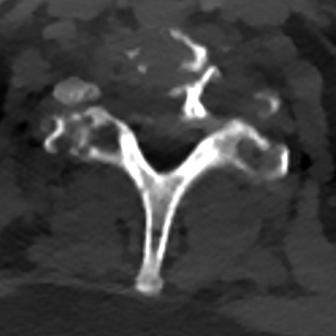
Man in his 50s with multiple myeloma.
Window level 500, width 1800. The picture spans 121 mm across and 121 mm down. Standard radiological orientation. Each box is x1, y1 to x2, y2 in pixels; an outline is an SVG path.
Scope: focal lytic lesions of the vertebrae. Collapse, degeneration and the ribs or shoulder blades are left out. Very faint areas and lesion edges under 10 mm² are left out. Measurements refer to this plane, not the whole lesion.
Axial CT of the spine, zoomed in, 40 keV virtual monoenergetic image; non-contrast, dual-layer spectral CT.
Cervical and thoracic spine.
The slice cuts parts of C6, C7 and T1.
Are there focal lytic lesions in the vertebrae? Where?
Focal osteolytic lesion, 3.0 x 2.2 cm, seen as 2 separate areas, of which the first was measured, outline M156 36H171L184 43L194 58L182 60L178 70L199 72V78L174 84L167 91L173 98L183 97L180 113L173 117H151L146 113L151 85L144 78L146 65L136 58L138 51Z and x1=92 y1=126 x2=118 y2=146.
Total: one focal osteolytic lesion.